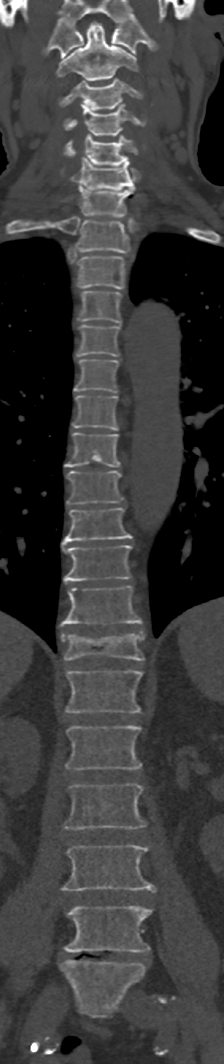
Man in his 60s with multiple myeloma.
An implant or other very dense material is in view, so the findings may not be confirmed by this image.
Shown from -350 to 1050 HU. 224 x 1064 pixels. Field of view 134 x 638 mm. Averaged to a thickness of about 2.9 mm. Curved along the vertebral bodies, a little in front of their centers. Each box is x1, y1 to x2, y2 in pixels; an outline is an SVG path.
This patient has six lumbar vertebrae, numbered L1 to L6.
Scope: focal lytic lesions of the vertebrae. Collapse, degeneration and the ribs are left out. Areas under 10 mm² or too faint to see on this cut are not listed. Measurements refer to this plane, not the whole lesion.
Coronal reconstruction of a spine CT, standard (polyenergetic) image; unenhanced low-dose dual-energy scan.
Vertebrae in view: C1 to L6.
Findings:
Osteolytic lesion, 6 x 5 mm, in 2 parts (size of the first), x1=100 y1=53 x2=107 y2=63 and x1=87 y1=53 x2=94 y2=62. 7 x 3 mm osteolytic lesion, at x1=94 y1=118 x2=104 y2=122. 9 x 6 mm osteolytic lesion, at x1=100 y1=149 x2=110 y2=160. Osteolytic lesion, 17 x 10 mm, at x1=89 y1=193 x2=114 y2=210. Osteolytic lesion, 7 x 5 mm, at x1=113 y1=271 x2=120 y2=281. 10 x 5 mm osteolytic lesion, at x1=86 y1=297 x2=94 y2=311. Osteolytic lesion, 7 x 5 mm, at x1=75 y1=589 x2=82 y2=600. Osteolytic lesion, 7 x 4 mm, at x1=127 y1=678 x2=134 y2=688. Osteolytic lesion, 6 x 3 mm, at x1=93 y1=817 x2=97 y2=825.
Total: nine osteolytic lesions. The largest measures 17 x 10 mm.